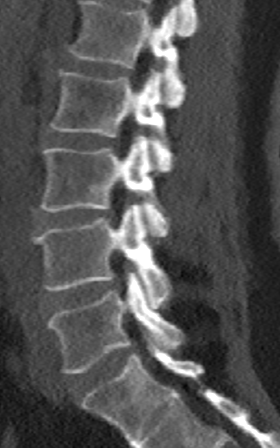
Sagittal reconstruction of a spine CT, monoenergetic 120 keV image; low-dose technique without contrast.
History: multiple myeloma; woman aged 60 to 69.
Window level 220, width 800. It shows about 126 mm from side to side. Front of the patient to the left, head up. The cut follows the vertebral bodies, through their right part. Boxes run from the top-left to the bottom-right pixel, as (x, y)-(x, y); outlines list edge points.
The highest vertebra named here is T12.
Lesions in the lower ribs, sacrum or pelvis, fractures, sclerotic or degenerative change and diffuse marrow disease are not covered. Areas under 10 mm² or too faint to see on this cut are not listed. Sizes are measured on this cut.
Levels shown: T12 to L5.
Vertebrae:
T12: (142, 0)-(197, 35); L1: (68, 0)-(184, 106); L2: (51, 71)-(171, 172); L3: (40, 135)-(167, 236); L4: (33, 204)-(169, 307); L5: (49, 273)-(182, 372)
Recorded lesions:
No focal lytic lesion is marked on this image.